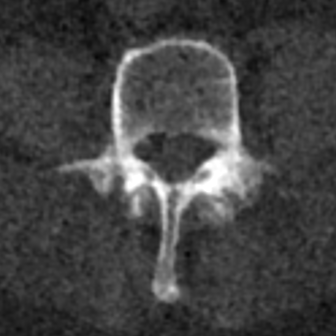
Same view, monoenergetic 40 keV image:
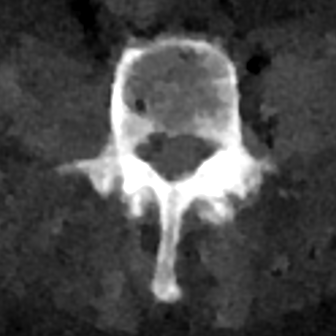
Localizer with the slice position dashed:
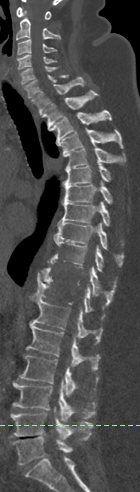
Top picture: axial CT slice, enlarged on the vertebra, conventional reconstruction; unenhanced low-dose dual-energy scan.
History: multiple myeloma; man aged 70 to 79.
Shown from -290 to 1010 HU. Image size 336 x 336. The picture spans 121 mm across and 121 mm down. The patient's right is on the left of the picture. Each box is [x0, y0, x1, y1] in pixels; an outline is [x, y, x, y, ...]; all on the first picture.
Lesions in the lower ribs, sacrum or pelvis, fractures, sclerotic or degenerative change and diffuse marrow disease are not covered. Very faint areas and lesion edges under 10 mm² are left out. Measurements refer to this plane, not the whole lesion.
Level: L4.
The vertebra's cross-section is at [61, 37, 270, 302].
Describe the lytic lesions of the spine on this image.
Focal lytic lesion, 4 x 3 mm, at [136, 100, 145, 110].
In all, one focal lytic lesion on this image.